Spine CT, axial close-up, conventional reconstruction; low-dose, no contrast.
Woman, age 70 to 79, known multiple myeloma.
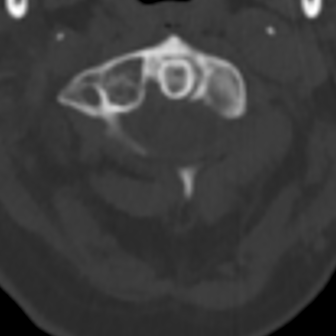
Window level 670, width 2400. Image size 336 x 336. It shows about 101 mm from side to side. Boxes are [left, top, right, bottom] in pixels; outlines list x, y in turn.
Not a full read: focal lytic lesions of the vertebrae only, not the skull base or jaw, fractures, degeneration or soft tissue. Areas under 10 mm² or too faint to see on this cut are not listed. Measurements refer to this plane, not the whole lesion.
Levels in the slice: C1 and C2.
C1 lies at [57, 37, 245, 124].
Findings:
No lytic lesion was outlined on this cut.